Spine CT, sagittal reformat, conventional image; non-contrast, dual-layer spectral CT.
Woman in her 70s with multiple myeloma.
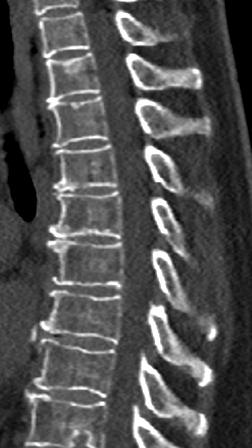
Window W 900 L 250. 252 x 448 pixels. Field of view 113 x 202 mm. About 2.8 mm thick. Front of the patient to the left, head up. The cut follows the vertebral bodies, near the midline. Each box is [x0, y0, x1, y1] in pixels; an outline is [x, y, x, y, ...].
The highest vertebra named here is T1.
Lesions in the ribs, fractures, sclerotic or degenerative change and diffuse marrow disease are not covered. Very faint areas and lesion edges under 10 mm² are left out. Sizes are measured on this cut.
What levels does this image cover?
Vertebrae in view: T1 to T10.
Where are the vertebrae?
T1: [34, 0, 137, 14]; T2: [38, 11, 164, 56]; T3: [46, 53, 202, 101]; T4: [49, 97, 210, 146]; T5: [55, 145, 210, 204]; T6: [50, 192, 187, 256]; T7: [48, 240, 216, 337]; T8: [40, 290, 212, 386]; T9: [34, 339, 206, 435]; T10: [26, 394, 175, 447]
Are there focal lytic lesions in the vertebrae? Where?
- 1.5 x 0.9 cm focal osteolytic lesion, outline [76, 198, 84, 201, 83, 214, 85, 220, 80, 228, 73, 230, 65, 221, 65, 218, 69, 215, 67, 213, 69, 205]; about 70 HU inside.
- 0.8 x 0.5 cm focal osteolytic lesion, at [47, 371, 60, 384].
- 0.6 x 0.5 cm focal osteolytic lesion, at [50, 347, 62, 358].
- 1.3 x 0.7 cm focal osteolytic lesion, at [36, 402, 51, 428]; about 30 HU inside.
- Partly shown focal osteolytic lesion, in 2 parts, [92, 423, 105, 447] and [96, 407, 101, 419].